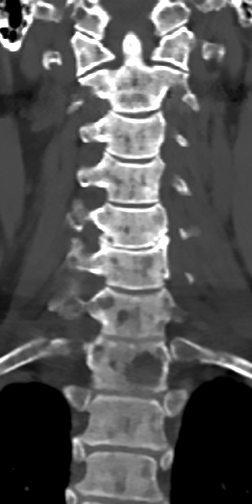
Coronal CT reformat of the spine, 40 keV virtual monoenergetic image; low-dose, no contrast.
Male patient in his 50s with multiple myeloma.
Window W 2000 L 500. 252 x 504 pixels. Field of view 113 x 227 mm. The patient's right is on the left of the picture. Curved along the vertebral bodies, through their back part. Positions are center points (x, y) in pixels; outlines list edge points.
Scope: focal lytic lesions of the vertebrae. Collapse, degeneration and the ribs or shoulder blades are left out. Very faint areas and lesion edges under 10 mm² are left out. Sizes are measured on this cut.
Levels shown: C1 to T3.
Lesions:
Osteolytic lesion, 5 by 4 mm, at center (76, 220). Osteolytic lesion, 5 by 4 mm, at center (146, 261). 7 by 4 mm osteolytic lesion, at center (107, 302). Osteolytic lesion, 17 by 14 mm, at center (144, 367).
Total: four osteolytic lesions. Largest: 17 by 14 mm.